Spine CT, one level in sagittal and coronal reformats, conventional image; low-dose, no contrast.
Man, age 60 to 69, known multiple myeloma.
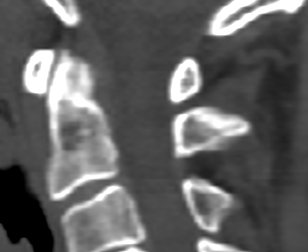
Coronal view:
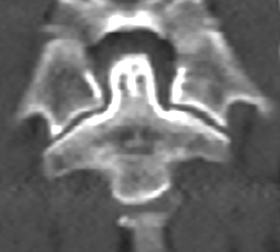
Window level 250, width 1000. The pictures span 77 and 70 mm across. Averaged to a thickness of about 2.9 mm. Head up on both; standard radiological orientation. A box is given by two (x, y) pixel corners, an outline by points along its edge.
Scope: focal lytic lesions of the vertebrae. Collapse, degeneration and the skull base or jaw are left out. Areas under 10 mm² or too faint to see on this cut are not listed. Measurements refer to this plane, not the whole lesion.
Cervical spine.
The pictures are centered on C2. Neighbors in view: C1 and C3.
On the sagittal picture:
7 x 5 mm lytic lesion, at (61, 124)-(79, 149).
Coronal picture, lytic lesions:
- 13 x 7 mm lytic lesion, at (111, 128)-(161, 154).
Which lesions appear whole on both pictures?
Sagittal (61, 124)-(79, 149) matches coronal (111, 128)-(161, 154); AP 5 mm, transverse 13 mm, craniocaudal 7 mm.